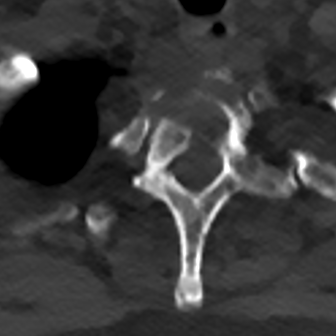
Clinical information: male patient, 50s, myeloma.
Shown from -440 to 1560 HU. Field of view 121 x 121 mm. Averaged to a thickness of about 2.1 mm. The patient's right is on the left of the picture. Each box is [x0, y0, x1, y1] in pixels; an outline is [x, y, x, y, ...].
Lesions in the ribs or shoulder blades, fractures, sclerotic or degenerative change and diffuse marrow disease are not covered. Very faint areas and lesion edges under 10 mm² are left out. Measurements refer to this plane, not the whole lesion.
Spine CT, axial close-up, monoenergetic 40 keV image; low-dose, no contrast.
The slice lies in the thoracic spine.
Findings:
[{"label": "focal lytic lesion", "size": "55 mm", "location": "outline [163, 38, 227, 57, 230, 64, 209, 67, 202, 75, 225, 84, 241, 82, 244, 91, 236, 100, 236, 113, 210, 91, 197, 86, 185, 90, 181, 99, 172, 101, 174, 106, 216, 103, 228, 118, 228, 129, 214, 140, 201, 133, 195, 140, 189, 127, 162, 116, 150, 133, 144, 169, 135, 170, 126, 166, 126, 156, 139, 151, 151, 127, 151, 104, 164, 91, 157, 89, 143, 100, 141, 110, 109, 136, 99, 133, 99, 115, 136, 93, 129, 80]"}]